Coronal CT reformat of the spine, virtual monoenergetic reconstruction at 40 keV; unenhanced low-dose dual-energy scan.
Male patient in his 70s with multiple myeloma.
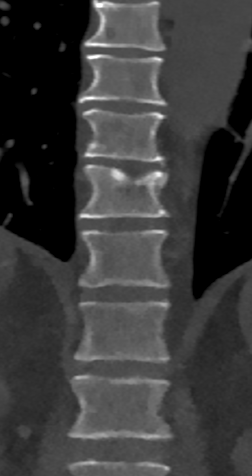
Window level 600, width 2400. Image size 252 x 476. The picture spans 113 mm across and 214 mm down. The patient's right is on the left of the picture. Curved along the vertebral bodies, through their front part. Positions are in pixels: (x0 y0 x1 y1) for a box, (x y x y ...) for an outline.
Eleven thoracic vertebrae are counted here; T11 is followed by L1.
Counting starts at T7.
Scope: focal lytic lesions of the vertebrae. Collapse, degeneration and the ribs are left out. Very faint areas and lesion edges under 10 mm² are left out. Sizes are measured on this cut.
Vertebrae in view: T7 to L3.
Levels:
T7: (85 1 164 50)
T8: (79 55 163 104)
T9: (83 109 162 161)
T10: (80 165 166 217)
T11: (80 230 168 287)
L1: (75 302 168 360)
L2: (68 375 171 437)
L3: (70 461 168 475)
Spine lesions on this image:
Focal lytic lesion, 5 mm, at (107 28 114 38).
Total: one focal lytic lesion.